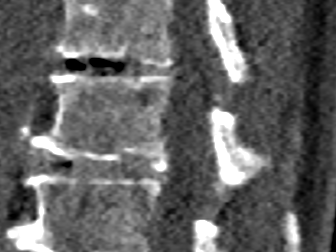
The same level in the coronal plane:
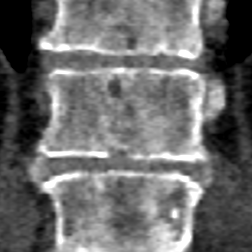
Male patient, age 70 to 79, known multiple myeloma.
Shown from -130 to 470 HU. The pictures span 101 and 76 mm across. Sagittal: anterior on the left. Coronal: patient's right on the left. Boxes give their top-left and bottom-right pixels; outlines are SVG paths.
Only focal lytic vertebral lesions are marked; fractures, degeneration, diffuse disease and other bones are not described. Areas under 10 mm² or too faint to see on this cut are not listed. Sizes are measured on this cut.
Sagittal and coronal CT close-ups of one vertebra, conventional image; low-dose technique without contrast.
The pictures show the thoracic and lumbar spine.
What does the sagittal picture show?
| Finding | Size | Location |
|---|---|---|
| focal lytic lesion | 7 mm | x1=137 y1=86 x2=156 y2=105 |
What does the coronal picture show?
| Finding | Size | Location |
|---|---|---|
| focal lytic lesion | 6 mm | x1=108 y1=78 x2=120 y2=97 |
| focal lytic lesion | 5 mm | x1=64 y1=218 x2=74 y2=235 |
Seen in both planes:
The lesion at x1=137 y1=86 x2=156 y2=105 (sagittal) is the one at x1=108 y1=78 x2=120 y2=97 (coronal): 6 mm front to back, 4 mm side to side, 6 mm tall.